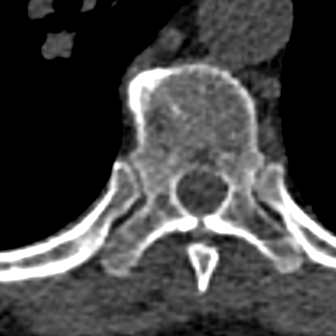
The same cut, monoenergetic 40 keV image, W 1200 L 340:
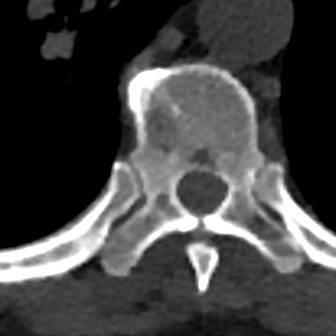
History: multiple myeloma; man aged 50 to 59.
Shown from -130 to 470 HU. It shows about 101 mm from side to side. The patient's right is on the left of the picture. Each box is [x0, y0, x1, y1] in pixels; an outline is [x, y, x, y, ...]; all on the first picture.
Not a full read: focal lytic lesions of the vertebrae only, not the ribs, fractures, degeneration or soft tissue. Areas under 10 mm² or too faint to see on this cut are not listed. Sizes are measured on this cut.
Top picture: transverse CT image centered on the spine, conventional image; low-dose, no contrast.
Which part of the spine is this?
Region: thoracic spine.
The slice cuts parts of T8 and T9.
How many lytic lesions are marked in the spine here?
Two focal lytic lesions.
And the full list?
Focal lytic lesion, 14 mm, at [147, 107, 181, 152].
Focal lytic lesion, 7 mm, at [191, 149, 214, 165].